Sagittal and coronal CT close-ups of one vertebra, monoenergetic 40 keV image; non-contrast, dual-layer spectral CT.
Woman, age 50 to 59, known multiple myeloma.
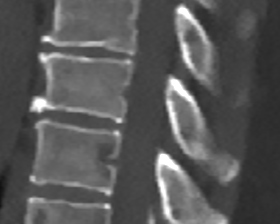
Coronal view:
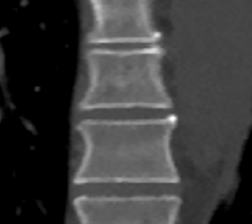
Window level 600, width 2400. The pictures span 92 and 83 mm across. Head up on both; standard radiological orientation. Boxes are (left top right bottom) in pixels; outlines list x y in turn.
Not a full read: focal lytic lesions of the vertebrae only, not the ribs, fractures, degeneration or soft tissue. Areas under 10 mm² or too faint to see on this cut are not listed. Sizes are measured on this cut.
Thoracic spine.
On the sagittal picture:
- Focal lytic lesion, partly visible, at (33 209 45 223).
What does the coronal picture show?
No lytic lesion was outlined on this cut.